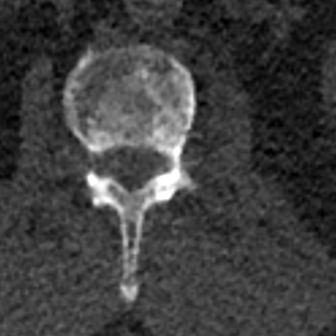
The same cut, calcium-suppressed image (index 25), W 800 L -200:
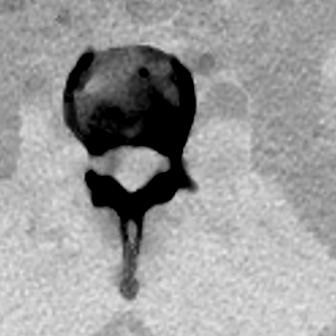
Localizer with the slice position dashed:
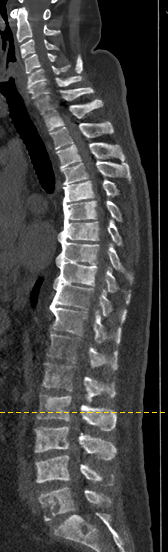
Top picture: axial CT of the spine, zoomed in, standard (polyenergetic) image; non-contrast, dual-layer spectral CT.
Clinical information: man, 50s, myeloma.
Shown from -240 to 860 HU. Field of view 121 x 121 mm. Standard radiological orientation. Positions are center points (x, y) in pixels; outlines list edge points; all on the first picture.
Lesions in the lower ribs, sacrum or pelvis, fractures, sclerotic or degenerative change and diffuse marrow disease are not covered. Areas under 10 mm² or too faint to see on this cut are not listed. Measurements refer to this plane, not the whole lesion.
The slice passes through L2.
Lesions:
- Focal lytic lesion, 11 x 6 mm, outline (102, 70) (105, 70) (108, 76) (108, 79) (103, 82) (103, 89) (99, 93) (91, 91) (88, 95) (85, 92) (85, 87) (91, 78).
- Focal lytic lesion, 8 x 5 mm, at center (160, 67).